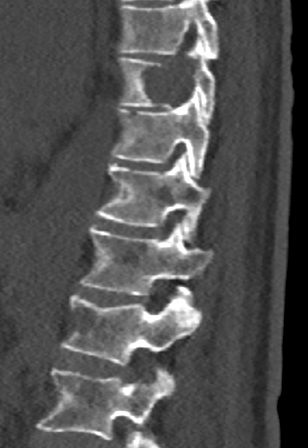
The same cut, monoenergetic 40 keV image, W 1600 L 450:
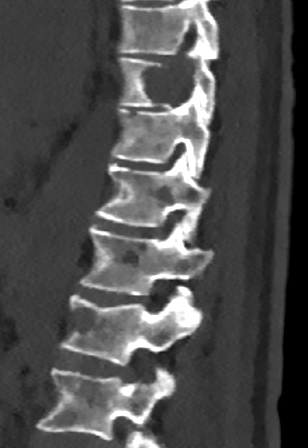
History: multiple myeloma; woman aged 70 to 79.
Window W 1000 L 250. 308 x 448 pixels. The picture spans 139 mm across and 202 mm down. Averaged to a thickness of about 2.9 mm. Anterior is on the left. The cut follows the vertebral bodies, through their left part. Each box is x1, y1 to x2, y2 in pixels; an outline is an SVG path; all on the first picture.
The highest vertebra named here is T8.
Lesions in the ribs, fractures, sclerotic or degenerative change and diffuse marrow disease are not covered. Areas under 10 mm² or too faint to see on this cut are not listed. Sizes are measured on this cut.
Top picture: spine CT, sagittal reformat, standard (polyenergetic) image; unenhanced low-dose dual-energy scan.
Vertebrae in view: T8 to L3.
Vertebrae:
T8: x1=120 y1=0 x2=218 y2=58
T9: x1=119 y1=38 x2=216 y2=119
T10: x1=113 y1=97 x2=209 y2=176
T11: x1=98 y1=155 x2=209 y2=239
T12: x1=81 y1=224 x2=211 y2=318
L1: x1=61 y1=296 x2=201 y2=393
L2: x1=37 y1=369 x2=172 y2=447
L3: x1=126 y1=431 x2=144 y2=447
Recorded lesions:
[{"label": "osteolytic lesion", "size": "25 by 18 mm", "location": "outline M169 62H192L194 65L192 87L172 88L168 92L169 102L156 103L145 91L143 70L148 67H159Z"},
{"label": "osteolytic lesion", "size": "10 by 7 mm", "location": "x1=156 y1=186 x2=172 y2=206"},
{"label": "osteolytic lesion", "size": "8 by 6 mm", "location": "x1=121 y1=251 x2=138 y2=266"},
{"label": "osteolytic lesion", "size": "18 by 12 mm", "location": "outline M77 308H88L94 312L98 321L104 319L106 336L96 335L91 328L85 333H81L78 330L80 321L76 315Z"}]